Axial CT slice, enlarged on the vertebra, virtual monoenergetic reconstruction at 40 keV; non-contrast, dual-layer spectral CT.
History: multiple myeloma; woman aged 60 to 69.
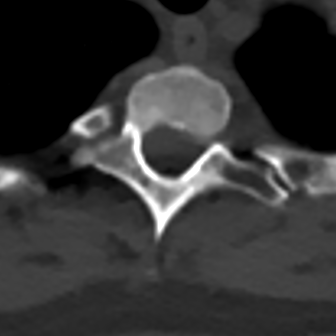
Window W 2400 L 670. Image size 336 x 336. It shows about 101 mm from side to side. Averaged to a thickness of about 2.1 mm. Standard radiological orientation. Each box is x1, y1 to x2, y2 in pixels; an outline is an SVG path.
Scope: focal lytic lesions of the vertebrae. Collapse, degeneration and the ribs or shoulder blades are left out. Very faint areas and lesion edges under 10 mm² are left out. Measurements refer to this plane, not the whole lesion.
The slice lies in the thoracic spine.
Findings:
No focal lytic lesion is marked on this image.